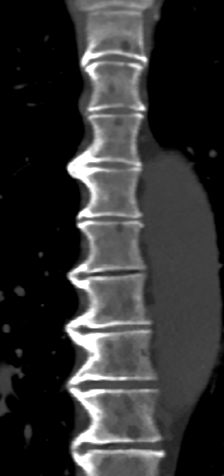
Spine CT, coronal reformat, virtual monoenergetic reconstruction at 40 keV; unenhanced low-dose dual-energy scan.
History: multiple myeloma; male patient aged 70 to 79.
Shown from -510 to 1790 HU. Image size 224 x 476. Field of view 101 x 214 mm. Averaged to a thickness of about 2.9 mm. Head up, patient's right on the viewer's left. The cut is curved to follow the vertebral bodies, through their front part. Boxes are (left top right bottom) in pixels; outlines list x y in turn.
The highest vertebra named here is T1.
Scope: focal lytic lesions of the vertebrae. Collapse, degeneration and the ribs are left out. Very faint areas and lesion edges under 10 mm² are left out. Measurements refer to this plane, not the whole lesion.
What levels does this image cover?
The image shows T1 to T10.
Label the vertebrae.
T1: (77 0 152 8)
T2: (81 11 147 63)
T3: (85 61 144 110)
T4: (71 114 142 165)
T5: (70 167 140 217)
T6: (72 221 145 273)
T7: (70 274 149 327)
T8: (68 329 155 383)
T9: (70 389 160 446)
T10: (74 450 162 475)
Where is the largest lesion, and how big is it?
12 mm osteolytic lesion, at (118 288 132 311).
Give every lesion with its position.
6 mm osteolytic lesion, at (120 40 130 51).
4 mm osteolytic lesion, at (115 224 123 232).
12 mm osteolytic lesion, at (118 288 132 311).
7 mm osteolytic lesion, at (126 426 140 438).